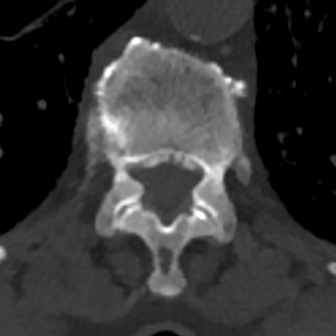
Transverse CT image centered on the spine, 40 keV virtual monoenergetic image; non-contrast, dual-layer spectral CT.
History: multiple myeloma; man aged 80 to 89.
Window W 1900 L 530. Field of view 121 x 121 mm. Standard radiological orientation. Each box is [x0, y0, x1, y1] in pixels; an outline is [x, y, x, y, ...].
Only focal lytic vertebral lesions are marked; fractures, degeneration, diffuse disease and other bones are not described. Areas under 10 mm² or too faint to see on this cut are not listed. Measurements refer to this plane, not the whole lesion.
Thoracic spine.
Levels in the slice: T11 and T12.
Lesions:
No lytic lesion is recorded on this cut.